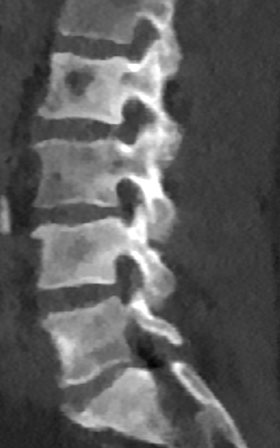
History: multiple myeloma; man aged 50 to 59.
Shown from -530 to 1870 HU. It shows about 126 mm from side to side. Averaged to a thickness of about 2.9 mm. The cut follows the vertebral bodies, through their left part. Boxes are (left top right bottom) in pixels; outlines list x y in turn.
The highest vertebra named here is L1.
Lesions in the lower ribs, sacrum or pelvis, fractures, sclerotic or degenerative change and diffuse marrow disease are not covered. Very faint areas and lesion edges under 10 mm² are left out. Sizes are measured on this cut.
Sagittal reconstruction of a spine CT, 40 keV virtual monoenergetic image; non-contrast, dual-layer spectral CT.
Levels shown: L1 to L5.
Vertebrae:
L1: (58 0 181 75)
L2: (39 40 179 161)
L3: (33 126 174 239)
L4: (32 205 174 304)
L5: (43 290 181 385)
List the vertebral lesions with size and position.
- Osteolytic lesion, 13 by 11 mm, at (65 71 93 95).
- Osteolytic lesion, 7 by 3 mm, at (121 72 135 79).
- Osteolytic lesion, 7 by 5 mm, at (47 173 61 183).
- Osteolytic lesion, 4 by 2 mm, at (113 162 122 167).